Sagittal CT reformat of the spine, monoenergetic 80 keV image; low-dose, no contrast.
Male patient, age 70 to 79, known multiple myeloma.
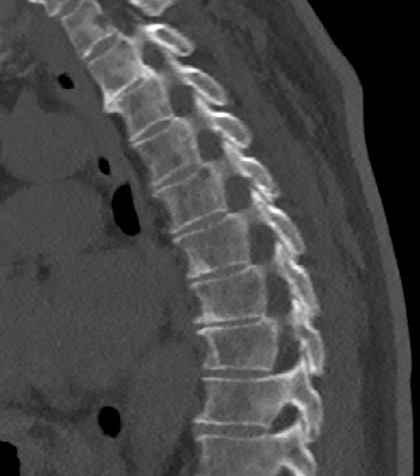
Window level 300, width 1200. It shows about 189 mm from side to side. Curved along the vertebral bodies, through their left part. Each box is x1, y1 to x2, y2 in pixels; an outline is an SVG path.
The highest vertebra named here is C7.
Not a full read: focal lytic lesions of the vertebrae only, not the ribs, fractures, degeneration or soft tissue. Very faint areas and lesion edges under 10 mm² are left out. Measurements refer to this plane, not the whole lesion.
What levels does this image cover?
Vertebrae in view: C7 to T10.
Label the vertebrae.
C7: x1=28 y1=0 x2=69 y2=15; T1: x1=61 y1=0 x2=171 y2=58; T2: x1=88 y1=23 x2=192 y2=106; T3: x1=106 y1=58 x2=225 y2=139; T4: x1=133 y1=96 x2=251 y2=185; T5: x1=154 y1=141 x2=280 y2=232; T6: x1=174 y1=191 x2=305 y2=277; T7: x1=191 y1=243 x2=320 y2=323; T8: x1=198 y1=299 x2=325 y2=374; T9: x1=194 y1=358 x2=323 y2=441; T10: x1=196 y1=421 x2=316 y2=475
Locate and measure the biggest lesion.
Osteolytic lesion, 14 by 9 mm, at x1=215 y1=338 x2=238 y2=363.
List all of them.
Osteolytic lesion, 7 by 4 mm, at x1=94 y1=15 x2=106 y2=29.
Osteolytic lesion, 9 by 5 mm, at x1=130 y1=94 x2=142 y2=111.
Osteolytic lesion, 6 by 5 mm, at x1=143 y1=142 x2=156 y2=153.
Osteolytic lesion, 4 by 3 mm, at x1=173 y1=157 x2=180 y2=165.
Osteolytic lesion, 9 by 5 mm, at x1=178 y1=201 x2=188 y2=220.
Osteolytic lesion, 5 by 4 mm, at x1=199 y1=169 x2=208 y2=178.
Osteolytic lesion, 7 by 5 mm, at x1=244 y1=282 x2=257 y2=292.
Osteolytic lesion, 14 by 9 mm, at x1=215 y1=338 x2=238 y2=363.
Osteolytic lesion, 11 by 5 mm, at x1=233 y1=388 x2=249 y2=409.